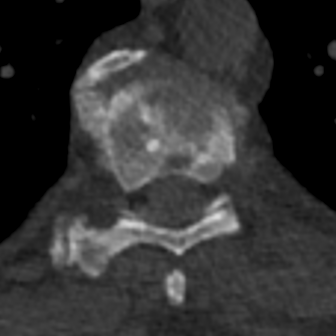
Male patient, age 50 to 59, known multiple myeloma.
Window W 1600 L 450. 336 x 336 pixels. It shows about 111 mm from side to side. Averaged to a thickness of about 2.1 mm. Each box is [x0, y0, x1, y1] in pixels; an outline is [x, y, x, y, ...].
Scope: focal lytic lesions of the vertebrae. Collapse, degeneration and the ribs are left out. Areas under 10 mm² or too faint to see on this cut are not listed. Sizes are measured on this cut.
Spine CT, axial close-up, conventional image; low-dose, no contrast.
The slice lies in the thoracic spine.
The vertebra's cross-section is at [70, 86, 239, 275].
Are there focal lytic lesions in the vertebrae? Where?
0.8 x 0.4 cm focal lytic lesion, at [167, 155, 190, 168].
Summary: one focal lytic lesion.